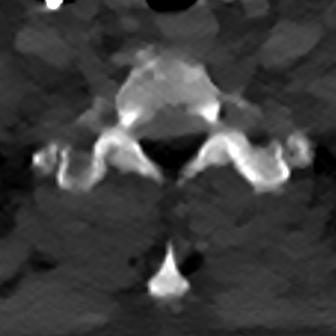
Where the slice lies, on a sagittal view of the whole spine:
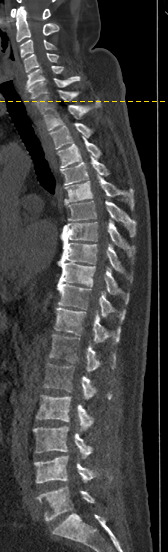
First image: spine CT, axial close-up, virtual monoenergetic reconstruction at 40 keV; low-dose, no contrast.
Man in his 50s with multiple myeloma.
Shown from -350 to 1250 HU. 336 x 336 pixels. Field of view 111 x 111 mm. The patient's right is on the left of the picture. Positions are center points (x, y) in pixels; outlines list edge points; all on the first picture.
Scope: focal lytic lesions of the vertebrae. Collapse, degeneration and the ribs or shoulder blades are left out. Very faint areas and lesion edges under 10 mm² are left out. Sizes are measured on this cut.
Levels in the slice: C7 and T1.
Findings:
No lytic lesion was outlined on this cut.